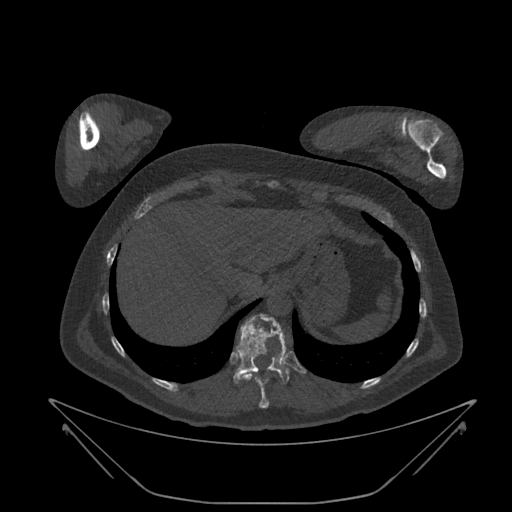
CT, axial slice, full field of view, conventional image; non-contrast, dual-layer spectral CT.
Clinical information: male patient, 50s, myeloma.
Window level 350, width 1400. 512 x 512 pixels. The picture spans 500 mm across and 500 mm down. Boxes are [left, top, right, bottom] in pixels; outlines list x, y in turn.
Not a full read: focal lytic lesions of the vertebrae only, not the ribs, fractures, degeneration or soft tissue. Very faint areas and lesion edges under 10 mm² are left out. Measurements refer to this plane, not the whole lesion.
Thoracic spine.
The vertebra's cross-section is at [233, 314, 289, 383].
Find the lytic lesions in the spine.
Focal lytic lesion, 10 mm, at [244, 359, 250, 367]. Focal lytic lesion, 19 mm, at [253, 316, 270, 331]. Focal lytic lesion, 22 mm, at [265, 335, 281, 357].
In all, three focal lytic lesions on this image. The largest measures 22 mm.